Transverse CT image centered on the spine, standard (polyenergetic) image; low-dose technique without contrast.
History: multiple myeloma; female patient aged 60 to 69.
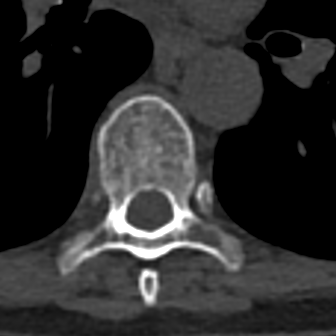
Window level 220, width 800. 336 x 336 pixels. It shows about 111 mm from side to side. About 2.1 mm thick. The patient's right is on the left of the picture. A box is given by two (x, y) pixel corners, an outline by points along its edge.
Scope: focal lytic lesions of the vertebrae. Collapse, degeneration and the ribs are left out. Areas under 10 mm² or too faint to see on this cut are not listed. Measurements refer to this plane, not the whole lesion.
Thoracic spine.
Spine lesions on this image:
Focal lytic lesion, 6 mm, at (124, 130)-(132, 146). Focal lytic lesion, 4 mm, at (131, 103)-(141, 114). 8 mm focal lytic lesion, at (162, 110)-(179, 131).
Total: three focal lytic lesions. The largest measures 8 mm.